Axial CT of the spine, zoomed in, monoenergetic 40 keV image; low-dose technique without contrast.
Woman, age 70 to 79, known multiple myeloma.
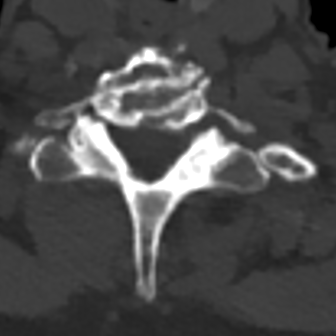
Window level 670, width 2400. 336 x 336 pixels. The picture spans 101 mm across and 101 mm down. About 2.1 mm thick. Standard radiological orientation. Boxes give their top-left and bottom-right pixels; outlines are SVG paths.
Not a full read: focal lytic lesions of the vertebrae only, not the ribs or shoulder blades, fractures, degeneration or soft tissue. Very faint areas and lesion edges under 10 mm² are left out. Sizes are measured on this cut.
Region: cervical and thoracic spine.
Levels in the slice: C6, C7 and T1.
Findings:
Osteolytic lesion, 14 x 5 mm, outline M144 64L159 67L166 75L141 76L131 82L120 81V78L127 77L133 68Z.
In all, one osteolytic lesion on this image.